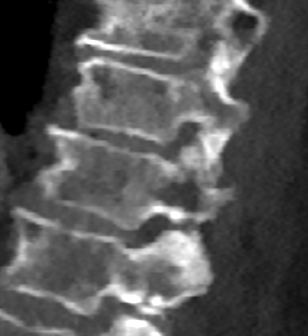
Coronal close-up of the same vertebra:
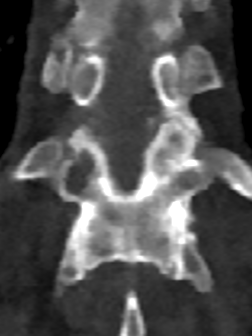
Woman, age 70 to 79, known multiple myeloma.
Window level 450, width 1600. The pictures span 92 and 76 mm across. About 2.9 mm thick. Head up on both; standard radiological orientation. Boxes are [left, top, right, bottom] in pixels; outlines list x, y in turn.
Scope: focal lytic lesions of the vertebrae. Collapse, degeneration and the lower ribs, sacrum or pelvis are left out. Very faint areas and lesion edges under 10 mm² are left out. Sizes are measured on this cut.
Spine CT, one level in sagittal and coronal reformats, 40 keV virtual monoenergetic image; low-dose technique without contrast.
The pictures show the thoracic and lumbar spine.
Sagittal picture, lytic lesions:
Focal lytic lesion, 8 x 4 mm, at [97, 74, 113, 97].
Focal lytic lesion, 13 x 8 mm, at [157, 181, 199, 209].
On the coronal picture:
- Focal lytic lesion, 11 x 6 mm, at [66, 160, 91, 193].
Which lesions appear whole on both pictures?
Sagittal [157, 181, 199, 209] matches coronal [66, 160, 91, 193]; AP 13 mm, transverse 8 mm, craniocaudal 10 mm.